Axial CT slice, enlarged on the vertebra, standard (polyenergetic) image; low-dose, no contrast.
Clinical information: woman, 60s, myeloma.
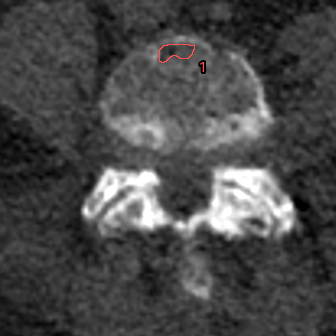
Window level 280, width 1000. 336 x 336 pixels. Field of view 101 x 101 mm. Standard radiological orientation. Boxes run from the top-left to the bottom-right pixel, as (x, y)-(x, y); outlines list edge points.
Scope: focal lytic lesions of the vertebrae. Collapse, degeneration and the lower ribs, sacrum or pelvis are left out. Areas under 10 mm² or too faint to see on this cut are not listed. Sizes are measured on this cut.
Lumbar spine.
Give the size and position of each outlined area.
1. Lytic lesion, 11 mm, at (160, 45)-(193, 61).